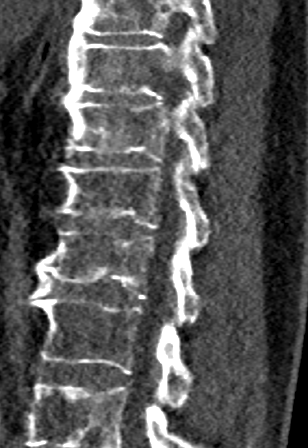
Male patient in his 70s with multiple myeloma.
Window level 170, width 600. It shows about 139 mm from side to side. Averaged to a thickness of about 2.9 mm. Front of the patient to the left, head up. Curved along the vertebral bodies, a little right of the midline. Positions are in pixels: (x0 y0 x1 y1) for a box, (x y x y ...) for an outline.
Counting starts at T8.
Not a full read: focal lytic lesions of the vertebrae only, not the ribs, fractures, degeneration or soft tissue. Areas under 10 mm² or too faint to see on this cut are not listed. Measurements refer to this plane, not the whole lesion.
Sagittal reconstruction of a spine CT, conventional reconstruction; unenhanced low-dose dual-energy scan.
The image shows T8 to L2.
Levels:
T8: (76 0 216 43)
T9: (68 22 214 106)
T10: (63 95 207 172)
T11: (59 159 210 247)
T12: (37 231 199 323)
L1: (33 294 190 407)
L2: (26 383 193 447)
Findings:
- 6 x 4 mm lytic lesion, at (113 4 123 15).
- Partly shown lytic lesion, at (131 0 155 27).
- 16 x 8 mm lytic lesion, at (87 48 105 81).
- 13 x 6 mm lytic lesion, at (150 64 164 91).
- 6 x 4 mm lytic lesion, at (91 136 99 146).
- 10 x 8 mm lytic lesion, at (130 111 151 128).
- 5 x 3 mm lytic lesion, at (60 343 71 350).
- 28 x 22 mm lytic lesion, in 2 parts (size of the first), outline (55 390 58 390 68 403 86 403 90 407 86 416 88 420 86 426 78 427 61 442 37 436 39 418 35 408) and (85 427 101 446).